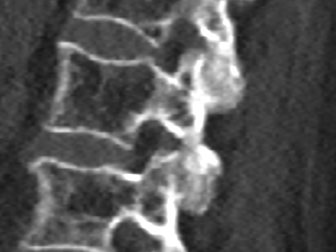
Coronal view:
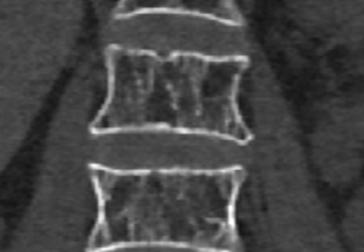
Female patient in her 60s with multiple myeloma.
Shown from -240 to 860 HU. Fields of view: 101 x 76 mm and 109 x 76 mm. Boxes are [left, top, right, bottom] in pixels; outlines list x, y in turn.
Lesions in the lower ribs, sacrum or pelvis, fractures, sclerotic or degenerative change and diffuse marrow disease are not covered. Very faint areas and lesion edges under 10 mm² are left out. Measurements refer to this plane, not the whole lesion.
Sagittal and coronal CT close-ups of one vertebra, standard (polyenergetic) image; low-dose, no contrast.
Region: lumbar spine.
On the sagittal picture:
| Label | Size on this cut | Position |
|---|---|---|
| lytic lesion | partly visible | [106, 0, 122, 12] |
| lytic lesion | partly visible | [145, 0, 176, 17] |
| lytic lesion | 2.8 x 2.2 cm, attenuation near -10 HU | outline [73, 54, 98, 65, 103, 83, 114, 78, 116, 70, 124, 66, 142, 64, 150, 71, 154, 86, 150, 97, 140, 109, 128, 112, 120, 129, 107, 131, 96, 121, 88, 125, 74, 122, 76, 111, 69, 96, 71, 85, 80, 81, 75, 78, 80, 68, 71, 61] |
| lytic lesion | 2.0 x 1.3 cm, attenuation near -20 HU | seen as 2 separate areas, of which the first was measured, outline [77, 174, 90, 176, 94, 182, 107, 188, 111, 193, 122, 196, 112, 199, 110, 215, 100, 217, 90, 213, 57, 213, 56, 209, 66, 204, 71, 195, 76, 193] and [44, 221, 64, 241] |
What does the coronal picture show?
| Label | Size on this cut | Position |
|---|---|---|
| lytic lesion | partly visible | seen as 2 separate areas, [128, 0, 166, 8] and [184, 0, 217, 7] |
| lytic lesion | 2.0 x 1.5 cm, attenuation near -20 HU | seen as 3 separate areas, of which the first was measured, [144, 62, 195, 123], [202, 64, 237, 126] and outline [122, 56, 128, 57, 134, 63, 139, 59, 146, 63, 145, 74, 133, 74, 132, 91, 135, 95, 128, 94, 123, 100, 130, 116, 127, 122, 121, 115, 115, 114, 112, 106, 115, 99, 115, 70] |
| lytic lesion | 2.2 x 1.5 cm, attenuation near 0 HU | seen as 2 separate areas, of which the first was measured, [170, 176, 227, 240] and outline [128, 176, 136, 177, 136, 186, 114, 217, 117, 222, 126, 221, 127, 237, 124, 241, 114, 241, 105, 216, 105, 205, 111, 198, 111, 190, 115, 183] |